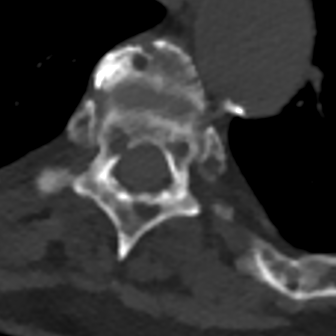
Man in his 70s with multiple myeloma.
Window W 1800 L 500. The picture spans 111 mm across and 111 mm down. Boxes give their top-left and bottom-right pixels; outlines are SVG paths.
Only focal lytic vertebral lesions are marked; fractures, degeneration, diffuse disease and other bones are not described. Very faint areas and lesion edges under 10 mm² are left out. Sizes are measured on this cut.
Transverse CT image centered on the spine, virtual monoenergetic reconstruction at 40 keV; low-dose technique without contrast.
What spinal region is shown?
Thoracic spine.
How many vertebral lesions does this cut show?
Two osteolytic lesions.
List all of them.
- Osteolytic lesion, 9 x 6 mm, at x1=109 y1=127 x2=129 y2=153.
- Osteolytic lesion, 6 x 5 mm, at x1=171 y1=142 x2=188 y2=156.